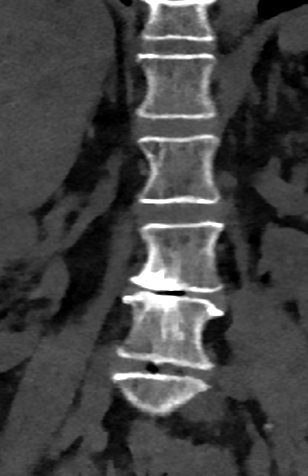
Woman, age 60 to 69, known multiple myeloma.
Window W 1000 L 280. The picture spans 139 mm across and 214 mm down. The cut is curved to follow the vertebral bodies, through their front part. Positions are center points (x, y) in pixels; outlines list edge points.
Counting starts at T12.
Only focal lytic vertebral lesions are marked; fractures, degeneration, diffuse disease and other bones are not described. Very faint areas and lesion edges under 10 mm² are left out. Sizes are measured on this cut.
Coronal reconstruction of a spine CT, monoenergetic 40 keV image; low-dose, no contrast.
Levels shown: T12 to L5.
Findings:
[{"label": "lytic lesion", "size": "6 by 3 mm", "location": "seen as 2 separate areas, of which the first was measured, center (167, 156) and center (156, 149)"},
{"label": "lytic lesion", "size": "10 by 5 mm", "location": "center (174, 191)"},
{"label": "lytic lesion", "size": "5 by 3 mm", "location": "center (184, 239)"}]